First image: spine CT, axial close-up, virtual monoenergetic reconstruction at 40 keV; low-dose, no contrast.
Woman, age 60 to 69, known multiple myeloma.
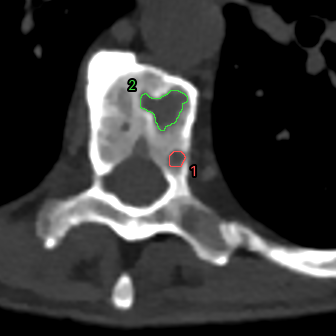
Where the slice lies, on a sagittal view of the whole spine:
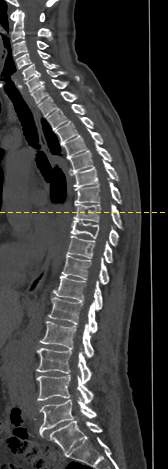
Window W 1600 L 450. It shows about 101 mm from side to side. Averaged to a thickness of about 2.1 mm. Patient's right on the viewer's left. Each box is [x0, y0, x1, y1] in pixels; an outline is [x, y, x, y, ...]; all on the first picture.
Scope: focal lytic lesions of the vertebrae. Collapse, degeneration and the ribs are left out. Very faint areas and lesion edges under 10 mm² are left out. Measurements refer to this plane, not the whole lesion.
The slice cuts parts of T7 and T8.
T8 lies at [36, 53, 232, 264].
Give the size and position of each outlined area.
1. 5 mm osteolytic lesion, at [170, 152, 184, 165].
2. 14 mm osteolytic lesion, outline [171, 91, 183, 94, 186, 100, 181, 103, 175, 120, 161, 129, 155, 114, 141, 106, 141, 98, 145, 94, 151, 99, 160, 99].